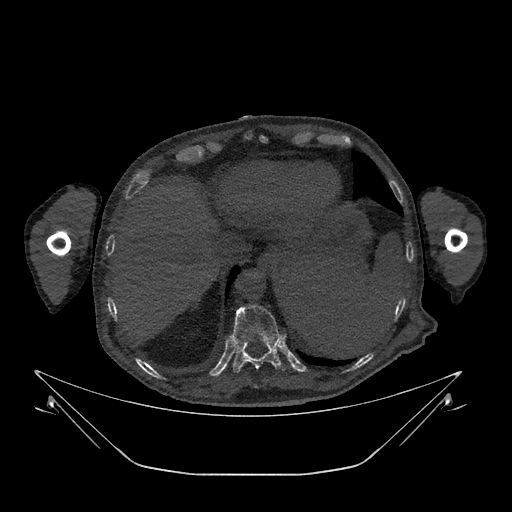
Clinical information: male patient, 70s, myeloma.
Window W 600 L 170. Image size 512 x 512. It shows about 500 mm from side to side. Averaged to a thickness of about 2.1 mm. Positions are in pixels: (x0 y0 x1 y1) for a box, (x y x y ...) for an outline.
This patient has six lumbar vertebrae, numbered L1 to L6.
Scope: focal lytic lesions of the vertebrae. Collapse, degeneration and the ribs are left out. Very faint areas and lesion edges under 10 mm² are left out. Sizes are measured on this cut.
Axial CT slice of the trunk, 80 keV virtual monoenergetic image; low-dose technique without contrast.
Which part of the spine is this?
The slice lies in the thoracic spine.
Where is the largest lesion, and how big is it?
Focal lytic lesion, 16 by 12 mm, at (257 314 270 329).
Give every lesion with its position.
- Focal lytic lesion, 6 by 5 mm, at (236 335 240 339).
- Focal lytic lesion, 8 by 5 mm, at (254 334 258 340).
- Focal lytic lesion, 16 by 12 mm, at (257 314 270 329).